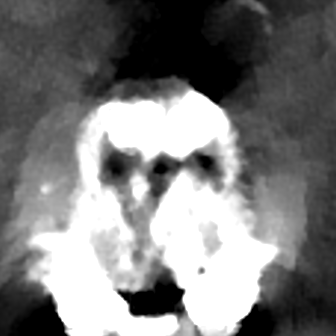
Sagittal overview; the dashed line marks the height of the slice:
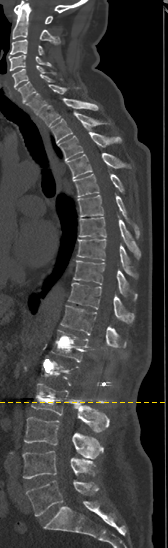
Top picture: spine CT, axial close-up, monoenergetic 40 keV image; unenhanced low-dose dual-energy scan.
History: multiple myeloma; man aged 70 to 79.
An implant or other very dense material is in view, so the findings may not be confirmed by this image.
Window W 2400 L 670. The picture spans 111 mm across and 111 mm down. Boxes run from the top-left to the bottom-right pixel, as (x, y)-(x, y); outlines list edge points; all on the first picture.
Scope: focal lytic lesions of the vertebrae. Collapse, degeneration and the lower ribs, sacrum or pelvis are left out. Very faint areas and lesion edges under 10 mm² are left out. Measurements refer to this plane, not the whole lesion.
Level: L2.
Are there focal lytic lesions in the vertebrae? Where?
No focal lytic lesion is marked on this image.